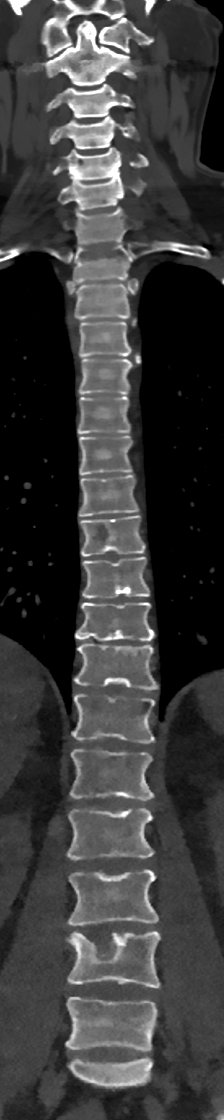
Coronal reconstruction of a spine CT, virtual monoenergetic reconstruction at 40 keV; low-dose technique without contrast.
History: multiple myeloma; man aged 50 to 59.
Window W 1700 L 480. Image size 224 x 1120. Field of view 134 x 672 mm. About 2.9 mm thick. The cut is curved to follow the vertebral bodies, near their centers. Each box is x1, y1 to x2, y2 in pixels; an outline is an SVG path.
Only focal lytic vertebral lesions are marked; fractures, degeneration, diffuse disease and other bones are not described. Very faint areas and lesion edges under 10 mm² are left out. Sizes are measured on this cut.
The image shows C1 to L5.
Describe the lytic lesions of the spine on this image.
- Osteolytic lesion, 7 mm, at x1=71 y1=63 x2=80 y2=72.
- Osteolytic lesion, 7 mm, at x1=81 y1=54 x2=92 y2=59.
- Osteolytic lesion, 27 mm, outline M100 243L110 244L112 246V250H120L123 253V255H116L114 257L109 258L103 256L94 259L79 257L80 253L86 250L84 246Z.
- Osteolytic lesion, 11 mm, at x1=92 y1=525 x2=107 y2=541.
- Osteolytic lesion, 8 mm, at x1=141 y1=702 x2=150 y2=713.